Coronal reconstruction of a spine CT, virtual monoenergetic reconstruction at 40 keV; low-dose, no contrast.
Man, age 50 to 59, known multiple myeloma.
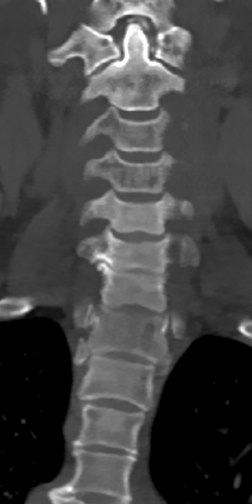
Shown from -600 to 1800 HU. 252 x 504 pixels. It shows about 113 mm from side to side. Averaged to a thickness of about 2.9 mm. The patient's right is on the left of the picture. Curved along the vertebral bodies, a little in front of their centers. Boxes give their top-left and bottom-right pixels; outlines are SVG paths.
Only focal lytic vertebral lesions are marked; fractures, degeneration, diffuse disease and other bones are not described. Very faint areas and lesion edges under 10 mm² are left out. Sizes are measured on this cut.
Vertebrae in view: C1 to T5.
Spine lesions on this image:
- Focal osteolytic lesion, 8 by 5 mm, at x1=142 y1=323 x2=155 y2=340.
- Focal osteolytic lesion, 6 by 5 mm, at x1=136 y1=389 x2=146 y2=401.
- Focal osteolytic lesion, 5 by 4 mm, at x1=88 y1=410 x2=96 y2=420.